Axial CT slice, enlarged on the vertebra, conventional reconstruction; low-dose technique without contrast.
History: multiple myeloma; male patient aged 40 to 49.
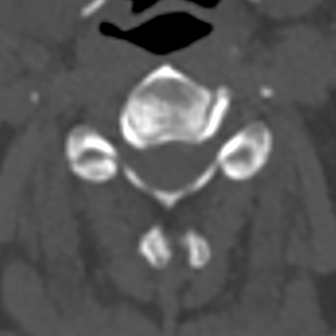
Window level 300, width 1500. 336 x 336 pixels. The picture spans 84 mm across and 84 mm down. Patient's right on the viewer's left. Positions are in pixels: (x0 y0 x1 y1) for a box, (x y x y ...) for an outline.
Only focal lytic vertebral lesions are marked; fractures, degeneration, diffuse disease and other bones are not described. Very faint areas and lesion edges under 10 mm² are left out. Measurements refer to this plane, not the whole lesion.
The slice lies in the cervical spine.
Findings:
No lytic lesion is recorded on this cut.